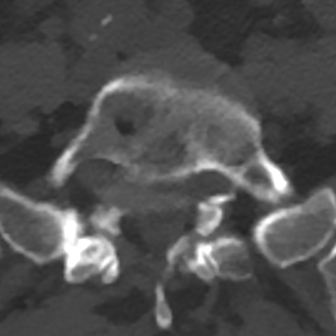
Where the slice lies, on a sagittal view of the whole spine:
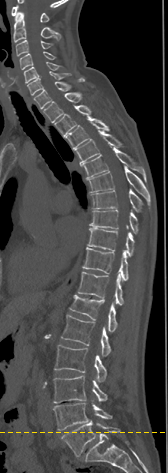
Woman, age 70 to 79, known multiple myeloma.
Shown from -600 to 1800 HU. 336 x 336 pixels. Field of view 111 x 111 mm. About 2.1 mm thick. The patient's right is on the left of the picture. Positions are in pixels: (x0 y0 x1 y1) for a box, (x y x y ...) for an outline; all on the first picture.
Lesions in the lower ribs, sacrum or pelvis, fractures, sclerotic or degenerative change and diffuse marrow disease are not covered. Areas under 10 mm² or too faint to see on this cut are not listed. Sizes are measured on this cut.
Top picture: transverse CT image centered on the spine, monoenergetic 40 keV image; low-dose technique without contrast.
Level: L5.
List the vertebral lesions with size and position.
[{"label": "osteolytic lesion", "size": "8 x 5 mm", "location": "(114 117 135 135)"},
{"label": "osteolytic lesion", "size": "10 x 6 mm", "location": "outline (174 132 176 140 183 145 185 151 185 155 180 160 175 160 174 153 162 147 164 139)"}]